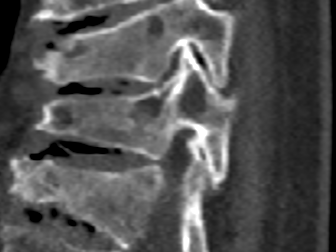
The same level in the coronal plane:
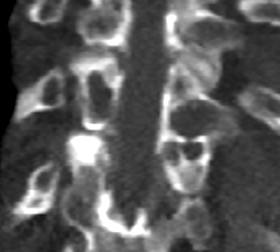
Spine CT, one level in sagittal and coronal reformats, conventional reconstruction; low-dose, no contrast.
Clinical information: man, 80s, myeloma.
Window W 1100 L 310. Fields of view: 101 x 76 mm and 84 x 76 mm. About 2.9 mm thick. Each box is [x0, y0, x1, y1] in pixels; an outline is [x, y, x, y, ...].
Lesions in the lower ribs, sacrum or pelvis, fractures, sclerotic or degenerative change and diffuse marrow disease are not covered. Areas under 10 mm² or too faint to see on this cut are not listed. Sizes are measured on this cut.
The pictures show the thoracic and lumbar spine.
Centered on T11. Neighbors in view: T9, T10, T12 and L1.
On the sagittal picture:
- Partly shown focal osteolytic lesion, at [72, 0, 94, 7].
- 7 x 3 mm focal osteolytic lesion, at [66, 43, 87, 57].
- 7 x 5 mm focal osteolytic lesion, at [147, 16, 162, 37].
- 8 x 6 mm focal osteolytic lesion, in 2 parts (size of the first), [136, 97, 162, 115] and [55, 106, 71, 126].
- 10 x 6 mm focal osteolytic lesion, at [183, 80, 201, 111].
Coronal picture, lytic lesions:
10 x 5 mm focal osteolytic lesion, at [92, 80, 107, 112].
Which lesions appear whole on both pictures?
The lesion at [183, 80, 201, 111] (sagittal) is the one at [92, 80, 107, 112] (coronal): 6 mm front to back, 5 mm side to side, 10 mm tall.